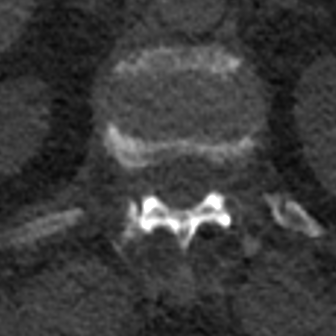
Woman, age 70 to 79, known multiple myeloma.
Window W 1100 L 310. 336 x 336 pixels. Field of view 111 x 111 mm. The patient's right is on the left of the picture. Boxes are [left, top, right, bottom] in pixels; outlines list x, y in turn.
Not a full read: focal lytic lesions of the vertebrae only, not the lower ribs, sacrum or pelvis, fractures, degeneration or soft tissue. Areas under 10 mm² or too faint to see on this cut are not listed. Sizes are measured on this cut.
Spine CT, axial close-up, conventional image; non-contrast, dual-layer spectral CT.
Thoracic and lumbar spine.
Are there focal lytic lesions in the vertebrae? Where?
No focal lytic lesion is marked on this image.